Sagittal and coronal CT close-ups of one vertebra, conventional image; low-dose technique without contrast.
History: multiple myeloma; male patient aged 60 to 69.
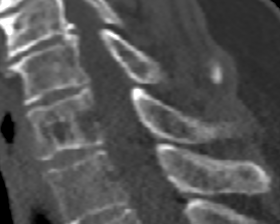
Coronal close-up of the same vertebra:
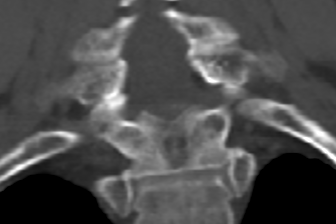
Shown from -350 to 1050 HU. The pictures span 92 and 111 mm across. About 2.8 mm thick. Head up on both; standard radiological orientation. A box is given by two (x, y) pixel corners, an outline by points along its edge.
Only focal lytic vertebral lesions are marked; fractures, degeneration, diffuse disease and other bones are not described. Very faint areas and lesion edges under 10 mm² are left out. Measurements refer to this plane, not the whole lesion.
Region: cervical and thoracic spine.
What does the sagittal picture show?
6 by 3 mm focal osteolytic lesion, at (54, 124)-(64, 141). Focal osteolytic lesion, 10 by 6 mm, at (77, 111)-(99, 141).
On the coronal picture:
11 by 6 mm focal osteolytic lesion, at (168, 137)-(187, 168). Focal osteolytic lesion, 5 by 4 mm, at (208, 119)-(221, 130).
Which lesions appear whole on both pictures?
The lesion at (77, 111)-(99, 141) (sagittal) is the one at (168, 137)-(187, 168) (coronal): 7 mm front to back, 6 mm side to side, 10 mm tall.